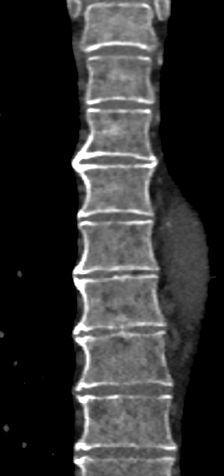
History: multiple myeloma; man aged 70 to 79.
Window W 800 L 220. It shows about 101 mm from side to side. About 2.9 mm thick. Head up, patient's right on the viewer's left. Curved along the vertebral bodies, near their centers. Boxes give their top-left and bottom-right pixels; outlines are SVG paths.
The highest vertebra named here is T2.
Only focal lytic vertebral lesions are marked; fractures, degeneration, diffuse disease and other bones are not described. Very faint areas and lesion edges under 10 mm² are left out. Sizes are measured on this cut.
Coronal reconstruction of a spine CT, conventional reconstruction; unenhanced low-dose dual-energy scan.
Vertebrae in view: T2 to T10.
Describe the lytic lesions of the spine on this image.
5 x 4 mm osteolytic lesion, at x1=127 y1=226 x2=137 y2=235. 6 x 5 mm osteolytic lesion, at x1=123 y1=305 x2=133 y2=316.
In all, two osteolytic lesions on this image.